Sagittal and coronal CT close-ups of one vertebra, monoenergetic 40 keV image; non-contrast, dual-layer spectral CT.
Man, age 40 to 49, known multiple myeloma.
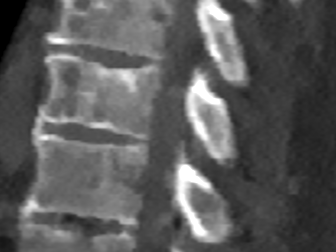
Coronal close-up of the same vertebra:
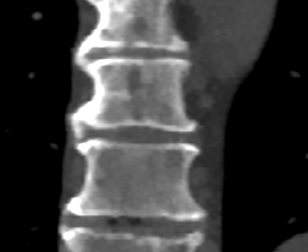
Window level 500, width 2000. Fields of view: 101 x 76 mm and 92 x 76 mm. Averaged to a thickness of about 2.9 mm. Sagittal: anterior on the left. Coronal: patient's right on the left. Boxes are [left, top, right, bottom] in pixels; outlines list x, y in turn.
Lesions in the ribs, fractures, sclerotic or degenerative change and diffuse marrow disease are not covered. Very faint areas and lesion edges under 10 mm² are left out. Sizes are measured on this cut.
Thoracic spine.
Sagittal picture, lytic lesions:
Focal osteolytic lesion, 4 by 4 mm, at [68, 17, 82, 30]. Focal osteolytic lesion, partly shown, at [75, 0, 89, 9]. Focal osteolytic lesion, 4 by 3 mm, at [152, 10, 164, 20]. 8 by 6 mm focal osteolytic lesion, at [61, 64, 79, 91]. Focal osteolytic lesion, 7 by 5 mm, at [61, 96, 76, 117]. 10 by 5 mm focal osteolytic lesion, at [110, 167, 139, 187]. Partly shown focal osteolytic lesion, at [24, 233, 46, 251]. Focal osteolytic lesion, 7 by 3 mm, at [69, 236, 92, 245].
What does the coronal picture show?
5 by 4 mm focal osteolytic lesion, at [134, 18, 146, 34]. Focal osteolytic lesion, 7 by 4 mm, at [126, 100, 143, 120]. Focal osteolytic lesion, 8 by 5 mm, at [127, 67, 142, 94]. Focal osteolytic lesion, 8 by 5 mm, at [166, 149, 181, 171]. Partly shown focal osteolytic lesion, at [87, 238, 141, 251]. Partly shown focal osteolytic lesion, at [170, 242, 187, 251].
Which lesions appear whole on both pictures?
The lesion at [68, 17, 82, 30] (sagittal) is the one at [134, 18, 146, 34] (coronal): 4 mm front to back, 4 mm side to side, 5 mm tall.
The lesion at [61, 64, 79, 91] (sagittal) is the one at [127, 67, 142, 94] (coronal): 6 mm front to back, 5 mm side to side, 8 mm tall.
Sagittal [61, 96, 76, 117] matches coronal [126, 100, 143, 120]; AP 5 mm, transverse 5 mm, craniocaudal 6 mm.